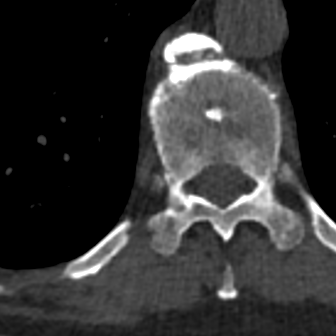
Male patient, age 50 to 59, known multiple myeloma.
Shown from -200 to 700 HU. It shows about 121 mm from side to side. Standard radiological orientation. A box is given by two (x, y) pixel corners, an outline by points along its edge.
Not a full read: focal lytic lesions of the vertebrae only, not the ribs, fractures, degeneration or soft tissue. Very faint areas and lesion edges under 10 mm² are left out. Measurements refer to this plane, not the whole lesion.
Transverse CT image centered on the spine, conventional reconstruction; unenhanced low-dose dual-energy scan.
Thoracic spine.
Vertebra: (147, 33)-(303, 253).
Findings:
10 x 7 mm osteolytic lesion, outline (197, 125) (203, 128) (198, 146) (185, 147) (185, 131) (187, 129) (195, 130); mean about 100 HU. 11 x 6 mm osteolytic lesion, outline (224, 119) (229, 119) (235, 124) (241, 124) (242, 137) (236, 138) (227, 135) (214, 127) (214, 123) (219, 124); mean about 70 HU.
In all, two osteolytic lesions on this image. The largest measures 11 x 6 mm.